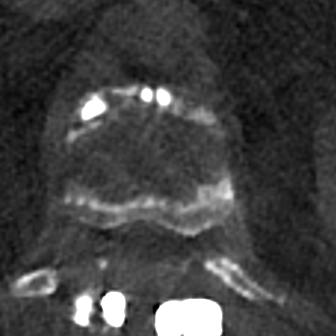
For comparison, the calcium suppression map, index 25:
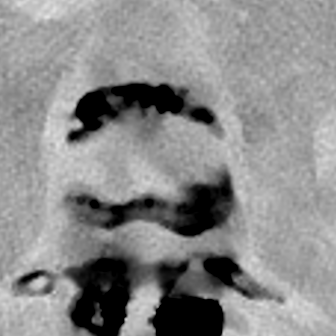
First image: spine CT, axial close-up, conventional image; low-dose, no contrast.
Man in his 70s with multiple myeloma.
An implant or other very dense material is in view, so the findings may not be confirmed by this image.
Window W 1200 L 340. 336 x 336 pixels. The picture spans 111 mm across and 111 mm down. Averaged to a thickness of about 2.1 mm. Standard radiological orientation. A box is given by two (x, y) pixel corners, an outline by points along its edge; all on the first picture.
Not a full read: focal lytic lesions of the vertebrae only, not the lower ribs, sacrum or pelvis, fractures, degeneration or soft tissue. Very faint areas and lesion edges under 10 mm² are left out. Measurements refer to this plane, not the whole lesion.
Region: thoracic and lumbar spine.
The slice cuts parts of T12 and L1.
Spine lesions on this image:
No lytic lesion was outlined on this cut.